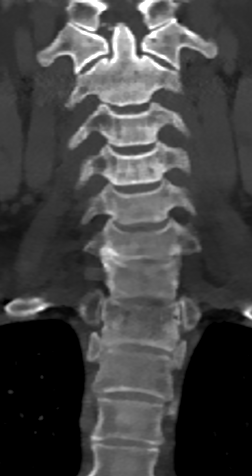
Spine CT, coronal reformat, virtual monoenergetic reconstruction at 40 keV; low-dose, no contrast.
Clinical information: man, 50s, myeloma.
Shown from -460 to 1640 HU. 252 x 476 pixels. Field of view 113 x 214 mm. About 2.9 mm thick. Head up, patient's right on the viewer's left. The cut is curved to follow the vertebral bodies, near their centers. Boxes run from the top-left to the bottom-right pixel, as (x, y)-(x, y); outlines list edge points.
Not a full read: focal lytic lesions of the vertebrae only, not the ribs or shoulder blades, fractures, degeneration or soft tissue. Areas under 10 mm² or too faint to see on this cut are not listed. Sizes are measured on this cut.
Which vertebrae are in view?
The image shows C1 to T4.
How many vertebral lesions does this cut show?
One osteolytic lesion.
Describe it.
- 8 x 5 mm osteolytic lesion, at (95, 114)-(112, 125).